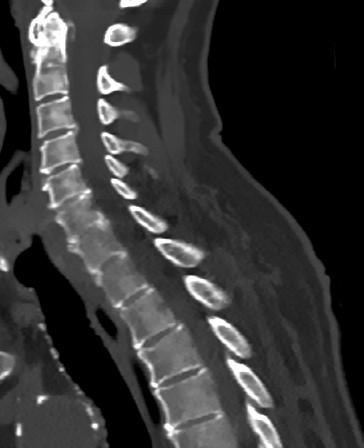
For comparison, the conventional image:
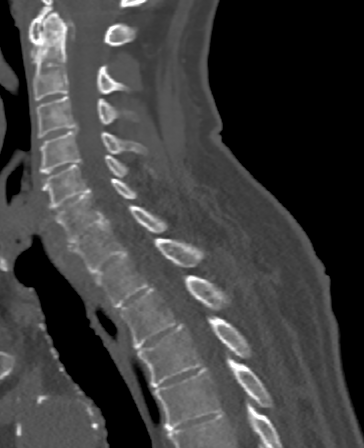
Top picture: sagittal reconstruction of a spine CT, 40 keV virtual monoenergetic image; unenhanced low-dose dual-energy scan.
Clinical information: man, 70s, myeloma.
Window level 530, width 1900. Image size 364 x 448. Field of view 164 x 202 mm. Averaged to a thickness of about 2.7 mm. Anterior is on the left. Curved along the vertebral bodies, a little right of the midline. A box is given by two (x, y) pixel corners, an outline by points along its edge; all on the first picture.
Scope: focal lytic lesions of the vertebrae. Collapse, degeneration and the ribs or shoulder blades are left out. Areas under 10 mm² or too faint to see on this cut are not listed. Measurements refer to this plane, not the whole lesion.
The image shows C1 to T5.
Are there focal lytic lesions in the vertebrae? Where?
No lytic lesion was outlined on this cut.